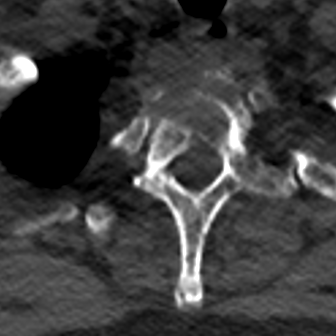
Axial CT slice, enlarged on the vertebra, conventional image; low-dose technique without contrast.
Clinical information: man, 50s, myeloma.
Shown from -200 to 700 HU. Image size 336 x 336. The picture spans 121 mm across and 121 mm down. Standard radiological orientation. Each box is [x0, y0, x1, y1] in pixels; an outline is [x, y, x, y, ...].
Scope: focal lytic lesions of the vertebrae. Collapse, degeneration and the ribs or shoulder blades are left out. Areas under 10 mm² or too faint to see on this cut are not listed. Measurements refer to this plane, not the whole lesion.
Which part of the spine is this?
Thoracic spine.
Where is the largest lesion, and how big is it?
- 55 by 40 mm focal osteolytic lesion, outline [163, 38, 227, 57, 230, 64, 209, 67, 202, 75, 225, 84, 241, 82, 244, 91, 236, 100, 236, 113, 210, 91, 197, 86, 185, 90, 181, 99, 172, 101, 174, 106, 216, 103, 228, 118, 228, 129, 214, 140, 201, 133, 195, 140, 189, 127, 162, 116, 150, 133, 144, 169, 135, 170, 126, 166, 126, 156, 139, 151, 151, 127, 151, 104, 164, 91, 157, 89, 143, 100, 141, 110, 109, 136, 99, 133, 99, 115, 136, 93, 129, 80]; attenuation near 10 HU.